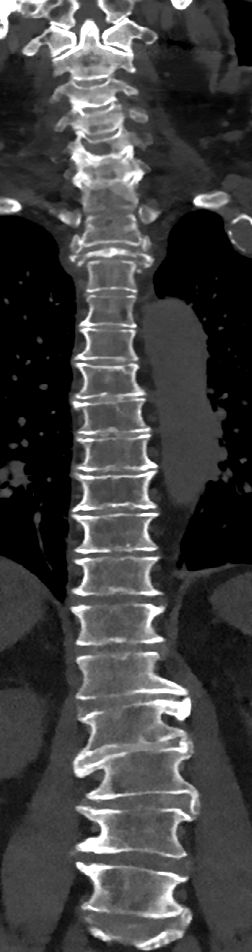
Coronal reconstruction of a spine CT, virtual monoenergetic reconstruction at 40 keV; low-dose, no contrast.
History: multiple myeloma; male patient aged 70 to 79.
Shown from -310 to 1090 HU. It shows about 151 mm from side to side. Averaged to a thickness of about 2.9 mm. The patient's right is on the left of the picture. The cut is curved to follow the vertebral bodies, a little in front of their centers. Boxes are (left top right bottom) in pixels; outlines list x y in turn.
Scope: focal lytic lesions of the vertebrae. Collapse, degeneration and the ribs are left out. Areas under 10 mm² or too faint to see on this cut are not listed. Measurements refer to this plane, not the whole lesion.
Vertebrae in view: C1 to L5.
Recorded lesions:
- Focal osteolytic lesion, 6 x 4 mm, at (82 56 88 66).
- Focal osteolytic lesion, 4 x 3 mm, at (91 126 96 131).
- Focal osteolytic lesion, 19 x 8 mm, at (81 138 111 154).
- Focal osteolytic lesion, 8 x 4 mm, at (120 307 126 319).
- Focal osteolytic lesion, 12 x 7 mm, at (130 441 141 460).
- Focal osteolytic lesion, 11 x 6 mm, at (94 523 112 533).
- Focal osteolytic lesion, 10 x 7 mm, at (112 780 125 792).